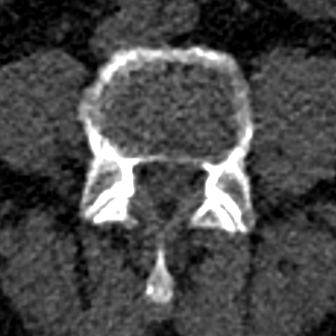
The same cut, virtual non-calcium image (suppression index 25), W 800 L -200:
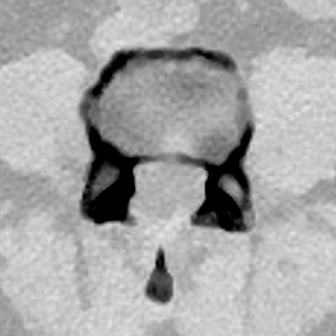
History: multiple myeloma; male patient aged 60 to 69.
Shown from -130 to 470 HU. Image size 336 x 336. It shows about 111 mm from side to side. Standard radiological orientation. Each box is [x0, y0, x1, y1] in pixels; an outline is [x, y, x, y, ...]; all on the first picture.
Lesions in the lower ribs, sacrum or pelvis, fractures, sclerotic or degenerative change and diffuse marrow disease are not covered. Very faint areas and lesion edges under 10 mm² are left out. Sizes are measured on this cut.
First image: axial CT of the spine, zoomed in, standard (polyenergetic) image; low-dose technique without contrast.
The slice lies in the lumbar spine.
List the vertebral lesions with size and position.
No focal lytic lesion is marked on this image.